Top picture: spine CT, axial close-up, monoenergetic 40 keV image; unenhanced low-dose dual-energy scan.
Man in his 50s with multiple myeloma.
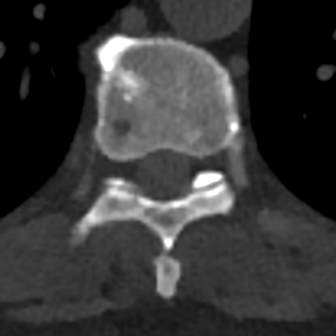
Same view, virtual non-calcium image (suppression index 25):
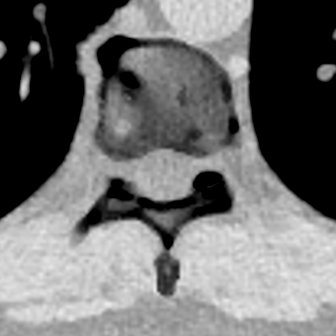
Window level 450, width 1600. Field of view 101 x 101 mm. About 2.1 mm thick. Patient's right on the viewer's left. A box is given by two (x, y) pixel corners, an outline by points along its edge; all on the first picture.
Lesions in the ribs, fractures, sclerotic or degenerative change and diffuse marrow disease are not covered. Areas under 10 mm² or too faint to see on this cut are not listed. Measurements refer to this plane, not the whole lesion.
Thoracic spine.
Vertebra: (85, 36)-(237, 248).
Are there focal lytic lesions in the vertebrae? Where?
| Label | Size on this cut | Position |
|---|---|---|
| focal lytic lesion | 6 x 5 mm | (113, 120)-(130, 135) |